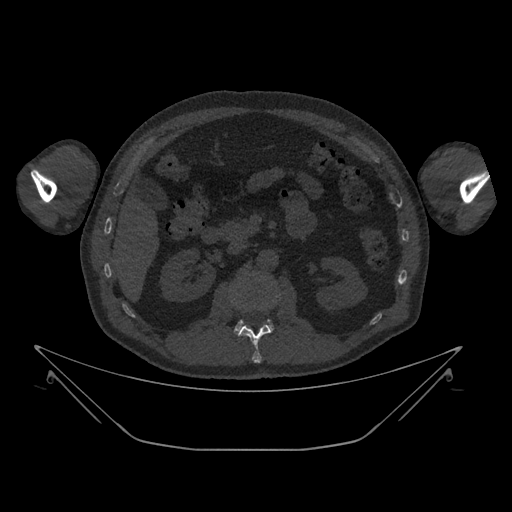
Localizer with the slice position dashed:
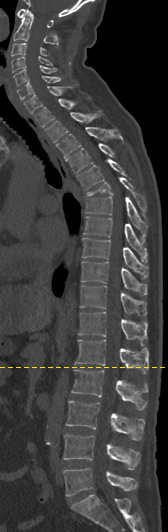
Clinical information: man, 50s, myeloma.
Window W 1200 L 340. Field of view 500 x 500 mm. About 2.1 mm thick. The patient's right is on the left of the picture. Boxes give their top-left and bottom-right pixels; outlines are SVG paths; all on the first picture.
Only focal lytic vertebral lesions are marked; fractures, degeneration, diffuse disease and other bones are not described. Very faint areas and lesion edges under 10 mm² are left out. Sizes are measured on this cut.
Top picture: axial CT slice of the trunk, conventional image; unenhanced low-dose dual-energy scan.
Levels in the slice: L1 and L2.
Vertebra: x1=238 y1=325 x2=270 y2=362.
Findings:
No lytic lesion was outlined on this cut.